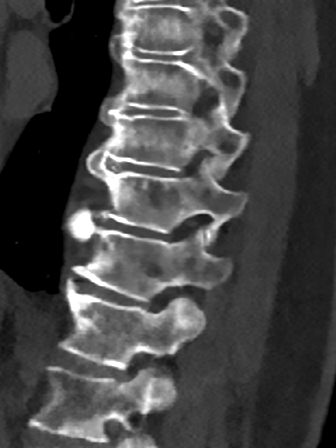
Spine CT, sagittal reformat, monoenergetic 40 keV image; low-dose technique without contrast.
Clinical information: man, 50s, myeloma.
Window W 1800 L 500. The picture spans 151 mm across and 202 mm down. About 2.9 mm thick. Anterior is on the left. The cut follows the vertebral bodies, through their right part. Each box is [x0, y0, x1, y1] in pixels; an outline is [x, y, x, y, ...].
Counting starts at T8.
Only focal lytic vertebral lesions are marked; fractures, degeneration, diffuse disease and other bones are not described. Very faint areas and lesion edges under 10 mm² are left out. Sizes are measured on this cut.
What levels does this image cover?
Vertebrae in view: T8 to L2.
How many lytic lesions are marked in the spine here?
Three lytic lesions.
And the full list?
- 11 x 6 mm lytic lesion, at [149, 182, 161, 205].
- 7 x 6 mm lytic lesion, at [147, 263, 161, 277].
- 4 x 3 mm lytic lesion, at [123, 326, 131, 333].